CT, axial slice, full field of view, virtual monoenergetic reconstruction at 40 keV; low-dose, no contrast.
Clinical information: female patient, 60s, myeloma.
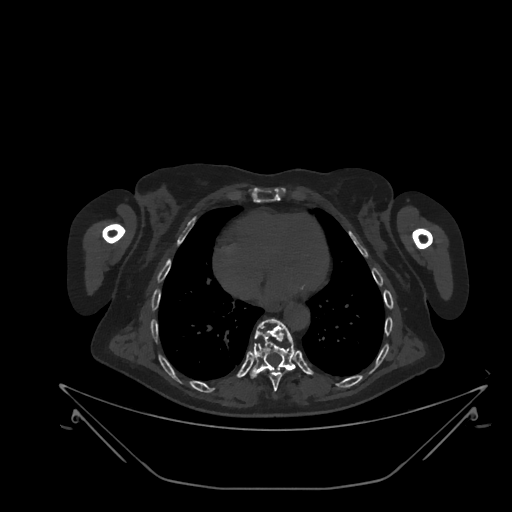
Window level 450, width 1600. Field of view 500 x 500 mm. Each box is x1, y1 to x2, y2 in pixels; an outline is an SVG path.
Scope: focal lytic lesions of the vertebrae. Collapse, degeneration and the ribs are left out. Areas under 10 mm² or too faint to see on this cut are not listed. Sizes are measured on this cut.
Thoracic spine.
Levels in the slice: T10 and T11.
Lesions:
Focal lytic lesion, 2.6 x 1.7 cm, seen as 4 separate areas, of which the first was measured, x1=268 y1=330 x2=290 y2=352, x1=258 y1=323 x2=276 y2=333, x1=255 y1=335 x2=264 y2=347 and x1=256 y1=346 x2=258 y2=350.
Focal lytic lesion, 1.2 x 0.6 cm, at x1=257 y1=357 x2=263 y2=368.